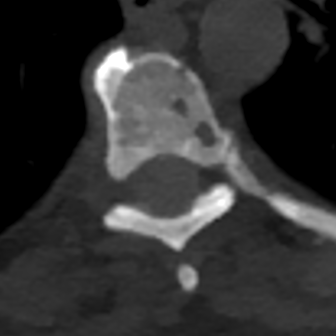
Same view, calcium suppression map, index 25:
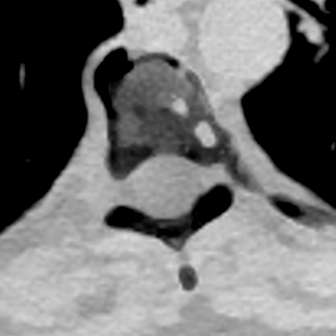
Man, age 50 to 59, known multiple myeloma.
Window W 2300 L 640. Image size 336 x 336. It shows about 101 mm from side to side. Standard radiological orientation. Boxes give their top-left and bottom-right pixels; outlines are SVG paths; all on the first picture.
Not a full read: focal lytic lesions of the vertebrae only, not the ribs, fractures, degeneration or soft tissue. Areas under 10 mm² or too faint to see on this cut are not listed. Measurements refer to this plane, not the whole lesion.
First image: axial CT of the spine, zoomed in, monoenergetic 40 keV image; low-dose, no contrast.
Thoracic spine.
Spine lesions on this image:
0.5 x 0.4 cm focal lytic lesion, at x1=172 y1=99 x2=186 y2=113.
0.8 x 0.6 cm focal lytic lesion, at x1=195 y1=121 x2=216 y2=146.